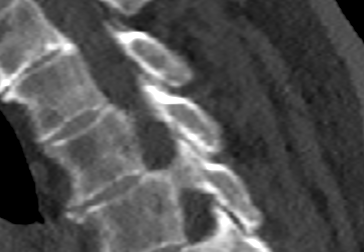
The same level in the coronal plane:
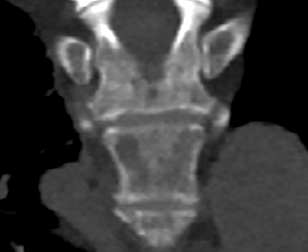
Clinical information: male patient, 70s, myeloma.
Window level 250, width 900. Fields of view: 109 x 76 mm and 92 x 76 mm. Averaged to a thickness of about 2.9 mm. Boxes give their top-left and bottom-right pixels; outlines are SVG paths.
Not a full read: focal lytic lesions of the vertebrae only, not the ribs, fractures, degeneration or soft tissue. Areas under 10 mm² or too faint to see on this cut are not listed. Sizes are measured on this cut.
Two enlarged CT reformats of a vertebra, sagittal then coronal, 80 keV virtual monoenergetic image; unenhanced low-dose dual-energy scan.
The pictures show the thoracic spine.
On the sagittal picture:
| Finding | Size | Location |
|---|---|---|
| focal lytic lesion | partly visible | x1=0 y1=20 x2=7 y2=40 |
| focal lytic lesion | 1.0 x 0.8 cm | x1=68 y1=136 x2=95 y2=167 |
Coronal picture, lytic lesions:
| Finding | Size | Location |
|---|---|---|
| focal lytic lesion | 1.2 x 0.7 cm | x1=115 y1=135 x2=144 y2=168 |
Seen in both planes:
Sagittal x1=68 y1=136 x2=95 y2=167 matches coronal x1=115 y1=135 x2=144 y2=168; AP 8 mm, transverse 9 mm, craniocaudal 10 mm.